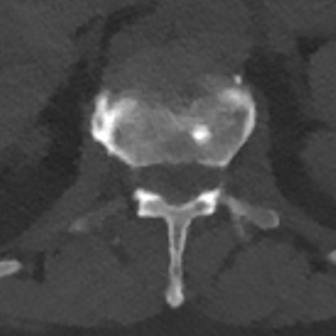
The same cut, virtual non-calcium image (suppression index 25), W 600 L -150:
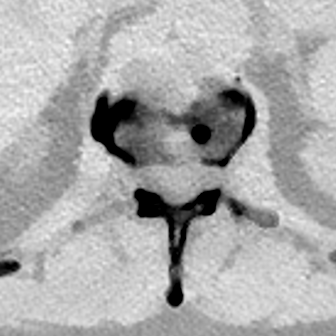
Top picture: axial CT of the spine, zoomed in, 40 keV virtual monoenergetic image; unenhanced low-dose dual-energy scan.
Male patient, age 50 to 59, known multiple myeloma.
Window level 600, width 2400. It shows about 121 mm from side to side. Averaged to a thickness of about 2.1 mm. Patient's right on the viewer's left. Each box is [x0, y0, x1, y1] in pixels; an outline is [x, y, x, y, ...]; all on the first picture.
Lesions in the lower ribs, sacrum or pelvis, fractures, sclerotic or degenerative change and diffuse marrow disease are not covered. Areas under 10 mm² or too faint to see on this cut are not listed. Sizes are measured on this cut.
The slice lies in the lumbar spine.
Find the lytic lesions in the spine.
No lytic lesion is recorded on this cut.